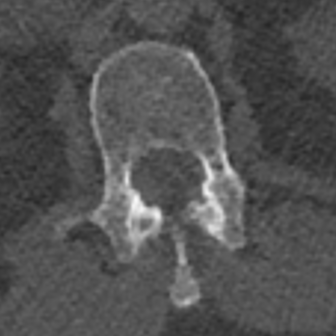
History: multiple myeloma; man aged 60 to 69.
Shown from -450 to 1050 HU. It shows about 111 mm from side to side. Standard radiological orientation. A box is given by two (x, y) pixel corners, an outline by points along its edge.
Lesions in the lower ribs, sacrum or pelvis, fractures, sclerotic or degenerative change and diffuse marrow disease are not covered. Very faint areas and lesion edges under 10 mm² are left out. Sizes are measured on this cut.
Transverse CT image centered on the spine, standard (polyenergetic) image; low-dose, no contrast.
The slice lies in the thoracic and lumbar spine.
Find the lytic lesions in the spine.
- Osteolytic lesion, 0.7 x 0.4 cm, at (106, 104)-(119, 121).